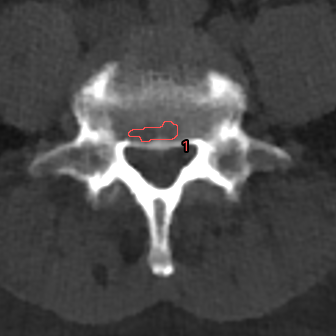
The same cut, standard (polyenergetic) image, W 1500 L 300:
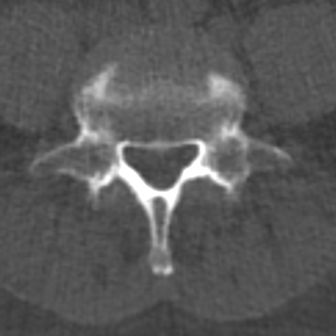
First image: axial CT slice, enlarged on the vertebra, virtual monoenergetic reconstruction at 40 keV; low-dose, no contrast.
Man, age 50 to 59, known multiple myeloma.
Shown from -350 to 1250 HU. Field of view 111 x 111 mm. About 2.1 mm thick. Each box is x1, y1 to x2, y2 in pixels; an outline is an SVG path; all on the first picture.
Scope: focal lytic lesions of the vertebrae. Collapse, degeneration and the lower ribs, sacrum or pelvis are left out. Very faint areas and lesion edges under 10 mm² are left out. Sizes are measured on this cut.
Lumbar spine.
This is L5.
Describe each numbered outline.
1. 16 x 6 mm lytic lesion, outline M165 122L176 126V134L171 138L142 140L139 135L129 134L133 130L160 128Z.